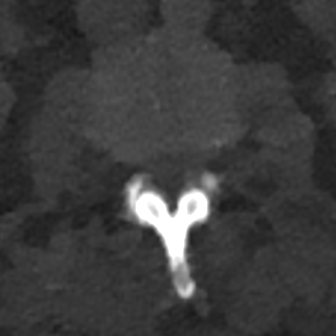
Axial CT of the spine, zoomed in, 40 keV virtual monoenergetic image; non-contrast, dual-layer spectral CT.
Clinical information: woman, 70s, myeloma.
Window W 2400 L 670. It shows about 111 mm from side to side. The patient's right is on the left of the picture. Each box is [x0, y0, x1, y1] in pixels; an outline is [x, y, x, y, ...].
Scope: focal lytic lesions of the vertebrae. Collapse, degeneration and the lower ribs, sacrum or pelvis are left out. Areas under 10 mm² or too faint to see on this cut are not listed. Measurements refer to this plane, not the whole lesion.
The slice lies in the lumbar spine.
Vertebra: [136, 192, 206, 297].
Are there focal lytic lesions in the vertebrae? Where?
No lytic lesion is recorded on this cut.